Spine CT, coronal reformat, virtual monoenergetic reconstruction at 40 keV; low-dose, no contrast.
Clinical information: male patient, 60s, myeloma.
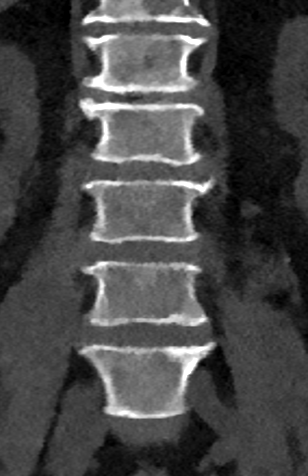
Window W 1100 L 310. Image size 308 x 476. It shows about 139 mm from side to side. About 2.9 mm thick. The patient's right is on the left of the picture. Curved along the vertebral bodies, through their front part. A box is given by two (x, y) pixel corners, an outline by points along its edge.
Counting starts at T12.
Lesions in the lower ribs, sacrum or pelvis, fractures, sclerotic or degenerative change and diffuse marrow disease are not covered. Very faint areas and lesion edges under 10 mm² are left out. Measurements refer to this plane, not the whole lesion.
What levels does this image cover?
Vertebrae in view: T12 to L5.
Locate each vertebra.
T12: (83, 0)-(209, 25)
L1: (83, 35)-(203, 92)
L2: (80, 100)-(203, 164)
L3: (83, 181)-(210, 242)
L4: (87, 262)-(207, 325)
L5: (80, 344)-(211, 417)
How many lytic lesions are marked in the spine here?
Two focal osteolytic lesions.
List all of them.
- Focal osteolytic lesion, partly visible, at (143, 0)-(192, 14).
- Focal osteolytic lesion, 6 x 4 mm, at (145, 56)-(154, 66).